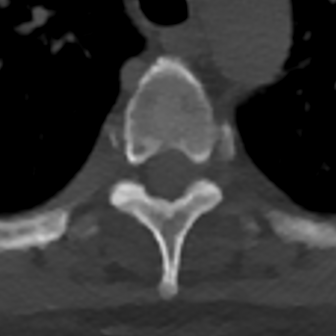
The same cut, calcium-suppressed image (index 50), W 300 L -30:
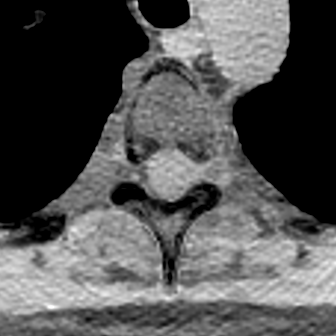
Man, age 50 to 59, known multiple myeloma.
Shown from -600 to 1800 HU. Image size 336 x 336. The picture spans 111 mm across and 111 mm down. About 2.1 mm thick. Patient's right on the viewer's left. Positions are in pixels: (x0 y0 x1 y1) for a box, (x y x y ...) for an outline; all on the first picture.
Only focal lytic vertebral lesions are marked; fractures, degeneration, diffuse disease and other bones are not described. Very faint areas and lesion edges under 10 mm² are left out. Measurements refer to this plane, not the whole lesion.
First image: axial CT slice, enlarged on the vertebra, virtual monoenergetic reconstruction at 40 keV; low-dose, no contrast.
Thoracic spine.
Levels in the slice: T4 and T5.
Vertebra: (112 60 221 296).
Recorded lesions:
No lytic lesion is recorded on this cut.